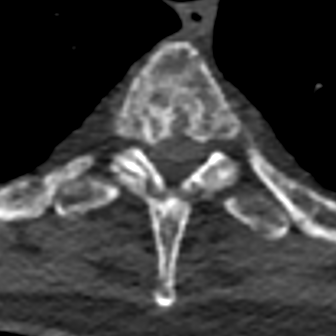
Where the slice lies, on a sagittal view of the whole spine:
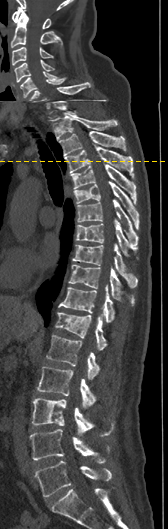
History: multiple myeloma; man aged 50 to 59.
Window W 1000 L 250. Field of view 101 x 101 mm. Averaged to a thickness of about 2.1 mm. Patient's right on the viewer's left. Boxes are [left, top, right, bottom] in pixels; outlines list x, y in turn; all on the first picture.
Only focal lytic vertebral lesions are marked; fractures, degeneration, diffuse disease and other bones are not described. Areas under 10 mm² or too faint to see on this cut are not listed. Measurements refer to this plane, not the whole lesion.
First image: spine CT, axial close-up, standard (polyenergetic) image; low-dose technique without contrast.
Levels in the slice: T4 and T5.
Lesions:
[{"label": "osteolytic lesion", "size": "6 by 4 mm", "location": "[150, 92, 168, 106]"},
{"label": "osteolytic lesion", "size": "18 by 7 mm", "location": "seen as 2 separate areas, of which the first was measured, outline [197, 71, 203, 75, 207, 91, 217, 103, 208, 120, 208, 129, 202, 128, 205, 106, 198, 89, 189, 85] and [156, 50, 187, 73]", "density": "attenuation near 110 HU"},
{"label": "osteolytic lesion", "size": "10 by 4 mm", "location": "[172, 107, 187, 139]"}]